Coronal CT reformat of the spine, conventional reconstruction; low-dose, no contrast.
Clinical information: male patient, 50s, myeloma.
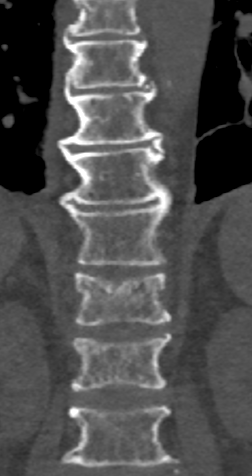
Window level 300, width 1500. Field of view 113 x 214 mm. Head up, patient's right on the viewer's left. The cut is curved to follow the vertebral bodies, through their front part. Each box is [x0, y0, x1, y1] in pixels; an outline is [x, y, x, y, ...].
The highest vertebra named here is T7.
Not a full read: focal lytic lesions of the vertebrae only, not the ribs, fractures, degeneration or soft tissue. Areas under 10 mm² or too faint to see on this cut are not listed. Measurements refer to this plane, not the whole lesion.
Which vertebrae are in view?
The image shows T7 to L2.
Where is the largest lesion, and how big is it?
36 x 20 mm lytic lesion, outline [143, 414, 155, 418, 149, 427, 150, 432, 141, 434, 142, 440, 149, 439, 154, 446, 156, 452, 152, 459, 141, 459, 142, 453, 136, 447, 133, 448, 130, 459, 97, 459, 86, 455, 85, 446, 89, 442, 88, 438, 92, 433, 90, 429, 93, 427, 90, 423, 108, 424, 109, 427, 102, 429, 107, 436, 103, 440, 118, 447, 122, 438, 127, 435, 126, 430, 120, 425, 114, 425, 114, 422].
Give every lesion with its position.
- 22 x 15 mm lytic lesion, at [87, 46, 130, 79].
- 15 x 10 mm lytic lesion, at [100, 109, 132, 137].
- 26 x 20 mm lytic lesion, outline [127, 153, 134, 160, 131, 177, 136, 193, 132, 197, 114, 196, 109, 199, 99, 199, 96, 195, 92, 198, 89, 195, 97, 192, 93, 178, 96, 161, 107, 160, 108, 157].
- 27 x 19 mm lytic lesion, outline [114, 217, 130, 217, 138, 221, 145, 220, 146, 217, 149, 218, 132, 254, 120, 254, 111, 259, 104, 256, 104, 246, 98, 242, 103, 237, 95, 226, 100, 220, 109, 220].
- 11 x 8 mm lytic lesion, in 2 parts (size of the first), [132, 295, 151, 315] and [134, 284, 145, 290].
- 6 x 4 mm lytic lesion, at [129, 367, 138, 378].
- 36 x 20 mm lytic lesion, outline [143, 414, 155, 418, 149, 427, 150, 432, 141, 434, 142, 440, 149, 439, 154, 446, 156, 452, 152, 459, 141, 459, 142, 453, 136, 447, 133, 448, 130, 459, 97, 459, 86, 455, 85, 446, 89, 442, 88, 438, 92, 433, 90, 429, 93, 427, 90, 423, 108, 424, 109, 427, 102, 429, 107, 436, 103, 440, 118, 447, 122, 438, 127, 435, 126, 430, 120, 425, 114, 425, 114, 422].